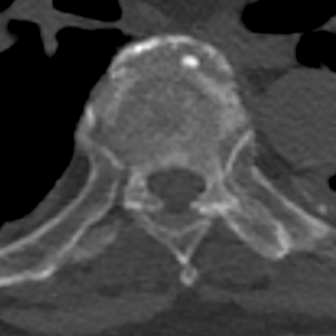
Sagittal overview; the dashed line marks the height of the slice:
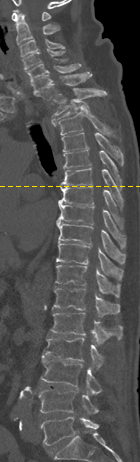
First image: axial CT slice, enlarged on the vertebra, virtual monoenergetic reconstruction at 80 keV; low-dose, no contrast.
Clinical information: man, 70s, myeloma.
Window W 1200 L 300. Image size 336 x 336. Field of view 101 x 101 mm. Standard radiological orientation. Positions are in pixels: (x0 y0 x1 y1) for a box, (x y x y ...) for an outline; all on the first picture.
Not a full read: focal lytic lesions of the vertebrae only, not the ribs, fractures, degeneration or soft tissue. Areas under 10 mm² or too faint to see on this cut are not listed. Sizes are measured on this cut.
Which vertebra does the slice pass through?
The slice cuts parts of T6 and T7.
The vertebra's cross-section is at (76 36 286 259).
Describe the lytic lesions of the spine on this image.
No focal lytic lesion is marked on this image.